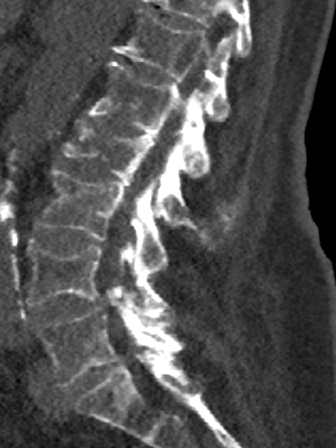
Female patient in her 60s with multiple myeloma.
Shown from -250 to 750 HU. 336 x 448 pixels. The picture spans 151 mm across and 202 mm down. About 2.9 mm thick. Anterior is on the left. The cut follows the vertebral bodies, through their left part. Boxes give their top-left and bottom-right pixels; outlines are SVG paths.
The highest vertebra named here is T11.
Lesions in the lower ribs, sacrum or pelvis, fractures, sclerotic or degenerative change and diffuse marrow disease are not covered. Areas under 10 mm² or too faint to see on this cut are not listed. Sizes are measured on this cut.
Sagittal CT reformat of the spine, conventional image; non-contrast, dual-layer spectral CT.
The image shows T11 to L5.
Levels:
T11: x1=143 y1=0 x2=251 y2=55; T12: x1=113 y1=9 x2=233 y2=121; L1: x1=90 y1=62 x2=210 y2=177; L2: x1=64 y1=121 x2=228 y2=229; L3: x1=38 y1=172 x2=167 y2=276; L4: x1=26 y1=240 x2=167 y2=322; L5: x1=41 y1=300 x2=182 y2=385
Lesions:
- 15 by 6 mm focal osteolytic lesion, outline M192 41L197 43V50L191 55V60L184 69L179 70L175 67L177 60L183 55L186 45Z.
- 6 by 4 mm focal osteolytic lesion, at x1=66 y1=182 x2=76 y2=193.